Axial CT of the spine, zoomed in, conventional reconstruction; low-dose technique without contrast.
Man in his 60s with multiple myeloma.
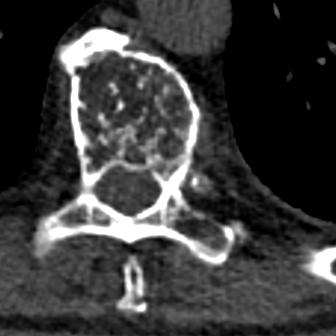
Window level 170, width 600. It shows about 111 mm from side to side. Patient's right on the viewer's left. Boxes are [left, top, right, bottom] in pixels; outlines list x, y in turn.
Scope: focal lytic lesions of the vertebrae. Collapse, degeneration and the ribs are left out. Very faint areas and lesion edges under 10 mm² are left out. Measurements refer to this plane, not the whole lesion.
Thoracic spine.
Recorded lesions:
Osteolytic lesion, 44 x 36 mm, outline [112, 51, 130, 61, 130, 70, 138, 63, 158, 66, 179, 86, 186, 100, 186, 123, 174, 130, 180, 141, 175, 157, 164, 159, 158, 150, 166, 129, 156, 127, 139, 147, 144, 162, 125, 158, 125, 147, 137, 140, 148, 112, 145, 106, 123, 127, 98, 114, 103, 132, 95, 138, 115, 149, 98, 167, 93, 165, 87, 153, 92, 140, 78, 117, 87, 105, 75, 70].
In all, one osteolytic lesion on this image.